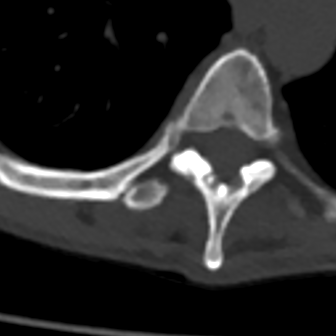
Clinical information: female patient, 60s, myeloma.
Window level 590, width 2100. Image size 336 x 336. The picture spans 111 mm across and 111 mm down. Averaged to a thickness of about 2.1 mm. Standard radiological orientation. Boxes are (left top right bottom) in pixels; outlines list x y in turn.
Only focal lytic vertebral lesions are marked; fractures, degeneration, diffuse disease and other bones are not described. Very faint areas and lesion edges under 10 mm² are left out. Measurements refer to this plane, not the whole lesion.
Spine CT, axial close-up, virtual monoenergetic reconstruction at 40 keV; low-dose, no contrast.
Region: thoracic spine.
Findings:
No lytic lesion was outlined on this cut.